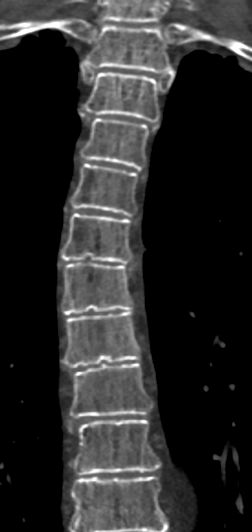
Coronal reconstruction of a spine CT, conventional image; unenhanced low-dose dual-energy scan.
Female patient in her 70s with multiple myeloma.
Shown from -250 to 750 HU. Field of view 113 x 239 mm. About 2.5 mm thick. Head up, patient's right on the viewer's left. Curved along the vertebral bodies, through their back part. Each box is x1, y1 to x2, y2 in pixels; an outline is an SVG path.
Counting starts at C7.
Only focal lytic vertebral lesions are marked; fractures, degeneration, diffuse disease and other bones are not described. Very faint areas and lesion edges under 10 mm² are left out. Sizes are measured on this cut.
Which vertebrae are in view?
Vertebrae in view: C7 to T10.
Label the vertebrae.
C7: x1=66 y1=0 x2=195 y2=22
T1: x1=88 y1=25 x2=168 y2=72
T2: x1=85 y1=73 x2=159 y2=121
T3: x1=81 y1=118 x2=148 y2=168
T4: x1=70 y1=164 x2=137 y2=214
T5: x1=61 y1=214 x2=131 y2=262
T6: x1=61 y1=263 x2=133 y2=313
T7: x1=65 y1=312 x2=140 y2=365
T8: x1=70 y1=364 x2=151 y2=416
T9: x1=72 y1=420 x2=160 y2=473
T10: x1=70 y1=477 x2=166 y2=531
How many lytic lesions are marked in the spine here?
Five focal lytic lesions.
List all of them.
8 mm focal lytic lesion, at x1=134 y1=83 x2=140 y2=98.
15 mm focal lytic lesion, at x1=79 y1=171 x2=95 y2=202.
8 mm focal lytic lesion, in 2 parts (size of the first), x1=73 y1=228 x2=84 y2=245 and x1=95 y1=232 x2=99 y2=248.
11 mm focal lytic lesion, at x1=88 y1=273 x2=101 y2=296.
4 mm focal lytic lesion, at x1=77 y1=403 x2=84 y2=412.